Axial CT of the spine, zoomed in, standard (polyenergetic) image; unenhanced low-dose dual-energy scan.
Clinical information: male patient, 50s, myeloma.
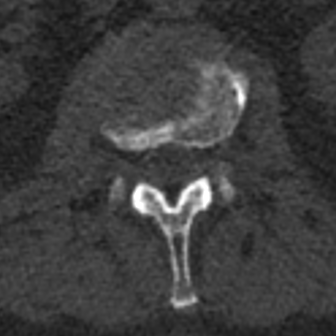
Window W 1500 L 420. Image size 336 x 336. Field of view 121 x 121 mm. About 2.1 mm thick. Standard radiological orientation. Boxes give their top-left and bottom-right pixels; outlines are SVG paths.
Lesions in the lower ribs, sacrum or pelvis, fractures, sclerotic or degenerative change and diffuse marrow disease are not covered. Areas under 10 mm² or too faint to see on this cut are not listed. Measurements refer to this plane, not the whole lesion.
The slice lies in the lumbar spine.
The vertebra's cross-section is at x1=109 y1=61 x2=248 y2=307.
Lesions:
| Finding | Size | Location |
|---|---|---|
| focal lytic lesion | 5 mm | x1=174 y1=238 x2=181 y2=252 |